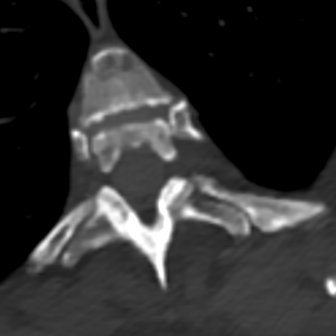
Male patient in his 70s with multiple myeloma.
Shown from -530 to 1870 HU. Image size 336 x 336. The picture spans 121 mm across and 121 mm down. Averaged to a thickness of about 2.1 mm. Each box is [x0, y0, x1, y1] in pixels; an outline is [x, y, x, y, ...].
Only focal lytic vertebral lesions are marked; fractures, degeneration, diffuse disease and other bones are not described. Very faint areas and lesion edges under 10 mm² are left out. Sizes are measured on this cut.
Transverse CT image centered on the spine, virtual monoenergetic reconstruction at 40 keV; low-dose technique without contrast.
Region: thoracic spine.
Levels in the slice: T3, T4 and T5.
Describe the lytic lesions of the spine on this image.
| Finding | Size | Location |
|---|---|---|
| focal lytic lesion | 6 by 5 mm | [119, 56, 133, 71] |